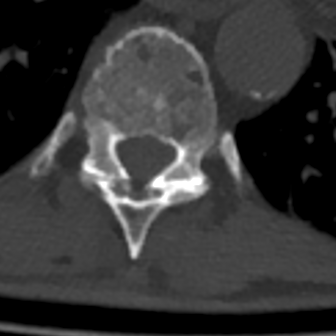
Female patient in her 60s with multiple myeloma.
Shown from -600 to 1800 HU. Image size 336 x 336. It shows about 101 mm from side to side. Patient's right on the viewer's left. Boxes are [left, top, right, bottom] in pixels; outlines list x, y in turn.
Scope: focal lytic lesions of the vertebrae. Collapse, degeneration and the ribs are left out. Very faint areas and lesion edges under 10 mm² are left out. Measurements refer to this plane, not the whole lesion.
Axial CT slice, enlarged on the vertebra, 40 keV virtual monoenergetic image; low-dose technique without contrast.
The slice lies in the thoracic spine.
The vertebra's cross-section is at [82, 27, 216, 189].
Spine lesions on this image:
| Finding | Size | Location |
|---|---|---|
| osteolytic lesion | 5 x 4 mm | [137, 44, 150, 59] |
| osteolytic lesion | 6 x 4 mm | [167, 88, 186, 106] |
| osteolytic lesion | 6 x 5 mm | [173, 124, 191, 141] |
| osteolytic lesion | 5 x 4 mm | [187, 71, 202, 84] |